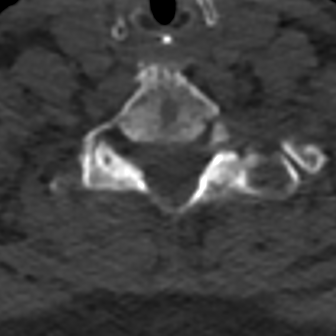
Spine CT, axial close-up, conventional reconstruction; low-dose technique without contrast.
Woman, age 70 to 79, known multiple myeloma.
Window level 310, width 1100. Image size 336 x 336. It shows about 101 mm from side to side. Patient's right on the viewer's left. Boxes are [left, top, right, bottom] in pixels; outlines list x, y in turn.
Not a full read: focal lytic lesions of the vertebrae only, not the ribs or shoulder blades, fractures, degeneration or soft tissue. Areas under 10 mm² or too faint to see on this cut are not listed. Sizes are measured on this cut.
Region: cervical and thoracic spine.
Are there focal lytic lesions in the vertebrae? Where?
| Label | Size on this cut | Position |
|---|---|---|
| focal osteolytic lesion | 0.8 x 0.5 cm | [161, 99, 176, 124] |